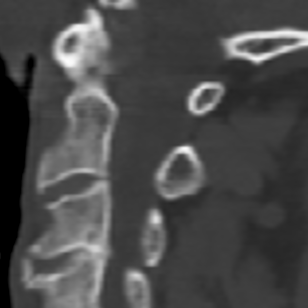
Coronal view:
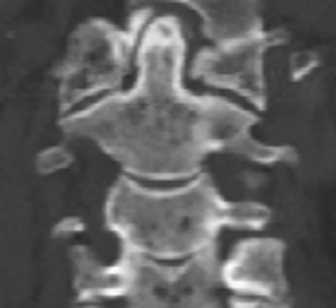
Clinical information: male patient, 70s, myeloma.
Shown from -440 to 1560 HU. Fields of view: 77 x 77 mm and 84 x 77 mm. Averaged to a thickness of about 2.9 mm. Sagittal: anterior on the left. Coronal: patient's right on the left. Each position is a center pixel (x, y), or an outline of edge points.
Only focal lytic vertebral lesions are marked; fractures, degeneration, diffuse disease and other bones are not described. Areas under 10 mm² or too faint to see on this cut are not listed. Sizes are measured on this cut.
Sagittal and coronal CT close-ups of one vertebra, conventional reconstruction; unenhanced low-dose dual-energy scan.
Region: cervical spine.
The pictures are centered on C2. Neighbors in view: C1, C3 and C4.
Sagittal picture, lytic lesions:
No focal lytic lesion is marked on this image.
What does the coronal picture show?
No focal lytic lesion is marked on this image.